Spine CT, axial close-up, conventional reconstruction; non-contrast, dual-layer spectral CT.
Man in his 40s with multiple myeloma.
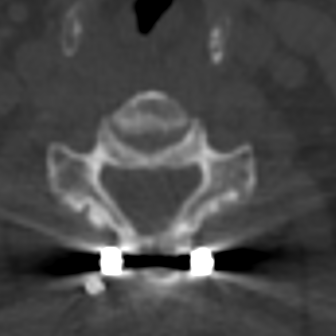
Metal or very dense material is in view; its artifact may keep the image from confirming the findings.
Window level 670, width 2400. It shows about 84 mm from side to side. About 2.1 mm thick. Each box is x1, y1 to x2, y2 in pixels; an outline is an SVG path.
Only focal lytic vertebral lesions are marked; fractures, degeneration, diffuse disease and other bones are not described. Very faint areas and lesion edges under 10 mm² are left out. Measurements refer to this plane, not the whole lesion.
Region: cervical spine.
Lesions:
No lytic lesion was outlined on this cut.